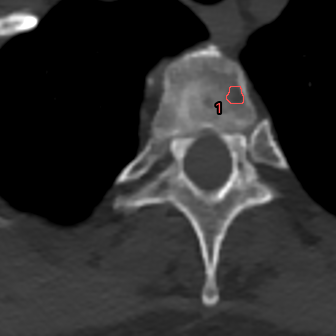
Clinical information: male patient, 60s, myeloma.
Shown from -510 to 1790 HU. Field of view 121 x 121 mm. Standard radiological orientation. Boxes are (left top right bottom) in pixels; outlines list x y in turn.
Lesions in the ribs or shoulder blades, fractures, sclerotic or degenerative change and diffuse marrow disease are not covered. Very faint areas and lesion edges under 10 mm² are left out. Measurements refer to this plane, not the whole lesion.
Spine CT, axial close-up, 40 keV virtual monoenergetic image; low-dose, no contrast.
Thoracic spine.
Levels in the slice: T2 and T3.
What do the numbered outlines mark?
1. Focal osteolytic lesion, 7 mm, at (227 87 242 102).